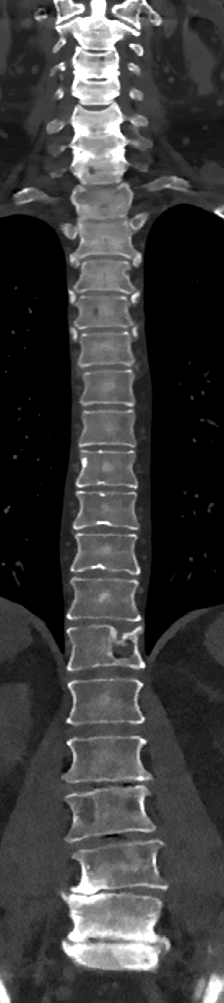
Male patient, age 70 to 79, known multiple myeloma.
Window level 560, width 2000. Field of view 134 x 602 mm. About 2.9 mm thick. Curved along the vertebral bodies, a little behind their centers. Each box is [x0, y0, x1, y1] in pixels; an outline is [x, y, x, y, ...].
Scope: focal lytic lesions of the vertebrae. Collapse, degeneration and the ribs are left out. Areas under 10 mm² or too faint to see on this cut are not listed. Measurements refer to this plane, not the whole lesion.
Coronal reconstruction of a spine CT, virtual monoenergetic reconstruction at 40 keV; unenhanced low-dose dual-energy scan.
The image shows C1 to L5.
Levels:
C1: [34, 0, 162, 28]; C2: [53, 0, 143, 56]; C3: [52, 47, 139, 77]; C4: [55, 71, 142, 104]; C5: [47, 102, 147, 133]; C6: [50, 127, 152, 158]; C7: [50, 154, 146, 184]; T1: [70, 183, 132, 218]; T2: [76, 221, 134, 257]; T3: [74, 260, 134, 293]; T4: [75, 295, 132, 328]; T5: [78, 332, 134, 366]; T6: [80, 370, 134, 405]; T7: [79, 411, 135, 445]; T8: [76, 451, 137, 487]; T9: [73, 491, 139, 530]; T10: [70, 534, 139, 574]; T11: [66, 577, 140, 621]; T12: [66, 625, 144, 670]; L1: [66, 679, 144, 723]; L2: [63, 736, 150, 782]; L3: [65, 786, 155, 840]; L4: [71, 841, 166, 893]; L5: [62, 893, 161, 941]
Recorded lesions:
- Lytic lesion, 14 by 10 mm, at [114, 640, 132, 657].
- Lytic lesion, 15 by 9 mm, at [79, 798, 93, 821].
- Lytic lesion, 8 by 6 mm, at [127, 800, 137, 811].